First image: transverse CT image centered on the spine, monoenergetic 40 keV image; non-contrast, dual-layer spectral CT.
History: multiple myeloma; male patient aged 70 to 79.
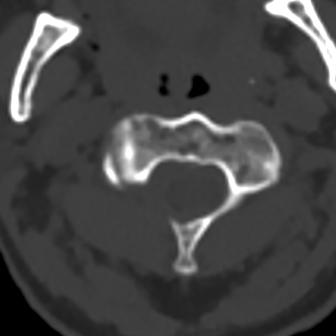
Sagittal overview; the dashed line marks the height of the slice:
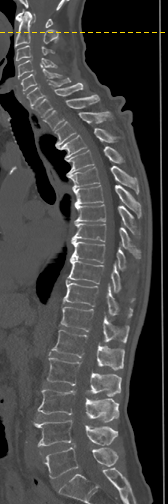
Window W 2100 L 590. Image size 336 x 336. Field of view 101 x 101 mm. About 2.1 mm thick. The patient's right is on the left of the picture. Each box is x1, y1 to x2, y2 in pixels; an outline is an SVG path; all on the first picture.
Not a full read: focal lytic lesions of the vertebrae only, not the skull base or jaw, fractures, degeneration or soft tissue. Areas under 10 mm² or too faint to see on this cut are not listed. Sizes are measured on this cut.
Level: C2.
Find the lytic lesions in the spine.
- Focal lytic lesion, 6 by 3 mm, at x1=150 y1=124 x2=168 y2=136.
- Focal lytic lesion, 6 by 3 mm, at x1=179 y1=140 x2=198 y2=151.